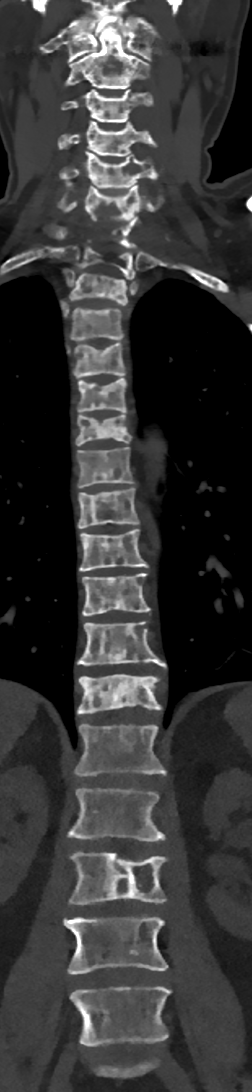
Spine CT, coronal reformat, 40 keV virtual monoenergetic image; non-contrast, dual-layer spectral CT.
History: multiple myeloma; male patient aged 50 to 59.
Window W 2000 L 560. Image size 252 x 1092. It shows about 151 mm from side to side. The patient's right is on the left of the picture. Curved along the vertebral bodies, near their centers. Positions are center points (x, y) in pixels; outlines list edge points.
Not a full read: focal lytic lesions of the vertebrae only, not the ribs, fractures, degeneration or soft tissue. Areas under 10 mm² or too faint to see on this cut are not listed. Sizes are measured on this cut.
The image shows C1 to L5.
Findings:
[{"label": "focal osteolytic lesion", "size": "14 x 12 mm", "location": "center (111, 65)"},
{"label": "focal osteolytic lesion", "size": "6 x 2 mm", "location": "center (140, 72)"},
{"label": "focal osteolytic lesion", "size": "4 x 3 mm", "location": "center (110, 171)"},
{"label": "focal osteolytic lesion", "size": "11 x 9 mm", "location": "center (128, 166)"},
{"label": "focal osteolytic lesion", "size": "29 x 20 mm", "location": "seen as 3 separate areas, of which the first was measured, outline (100, 203) (104, 203) (105, 205) (112, 204) (119, 209) (120, 212) (110, 217) (110, 220) (124, 221) (127, 223) (114, 228) (111, 231) (111, 235) (118, 244) (115, 248) (107, 248) (101, 244) (97, 238) (101, 235) (100, 228) (96, 225) (98, 219) (93, 210), center (112, 258) and center (110, 270)"},
{"label": "focal osteolytic lesion", "size": "5 x 3 mm", "location": "center (130, 200)"},
{"label": "focal osteolytic lesion", "size": "8 x 6 mm", "location": "center (86, 287)"},
{"label": "focal osteolytic lesion", "size": "4 x 3 mm", "location": "center (79, 356)"},
{"label": "focal osteolytic lesion", "size": "11 x 5 mm", "location": "center (111, 359)"},
{"label": "focal osteolytic lesion", "size": "15 x 11 mm", "location": "center (93, 396)"},
{"label": "focal osteolytic lesion", "size": "6 x 4 mm", "location": "center (85, 422)"},
{"label": "focal osteolytic lesion", "size": "7 x 4 mm", "location": "center (116, 473)"},
{"label": "focal osteolytic lesion", "size": "5 x 3 mm", "location": "center (89, 518)"},
{"label": "focal osteolytic lesion", "size": "18 x 11 mm", "location": "center (110, 511)"},
{"label": "focal osteolytic lesion", "size": "7 x 4 mm", "location": "center (127, 504)"},
{"label": "focal osteolytic lesion", "size": "10 x 5 mm", "location": "seen as 3 separate areas, of which the first was measured, center (127, 542), center (119, 560) and center (106, 560)"},
{"label": "focal osteolytic lesion", "size": "6 x 4 mm", "location": "center (95, 598)"},
{"label": "focal osteolytic lesion", "size": "6 x 5 mm", "location": "seen as 2 separate areas, of which the first was measured, center (140, 581) and center (126, 591)"},
{"label": "focal osteolytic lesion", "size": "9 x 5 mm", "location": "center (95, 646)"},
{"label": "focal osteolytic lesion", "size": "6 x 3 mm", "location": "center (107, 647)"},
{"label": "focal osteolytic lesion", "size": "9 x 6 mm", "location": "center (140, 630)"},
{"label": "focal osteolytic lesion", "size": "5 x 3 mm", "location": "center (141, 657)"},
{"label": "focal osteolytic lesion", "size": "7 x 4 mm", "location": "center (97, 701)"},
{"label": "focal osteolytic lesion", "size": "9 x 4 mm", "location": "center (142, 695)"},
{"label": "focal osteolytic lesion", "size": "17 x 12 mm", "location": "seen as 2 separate areas, of which the first was measured, center (143, 878) and center (122, 885)"},
{"label": "focal osteolytic lesion", "size": "13 x 7 mm", "location": "center (145, 932)"},
{"label": "focal osteolytic lesion", "size": "7 x 6 mm", "location": "center (97, 1018)"}]